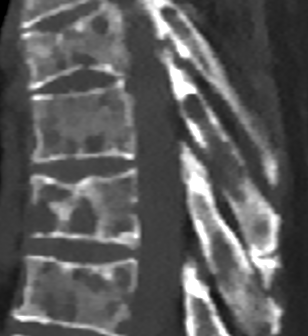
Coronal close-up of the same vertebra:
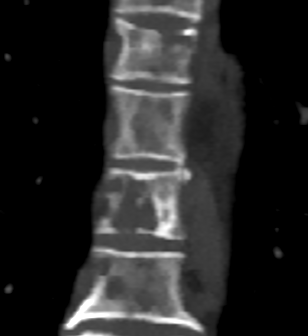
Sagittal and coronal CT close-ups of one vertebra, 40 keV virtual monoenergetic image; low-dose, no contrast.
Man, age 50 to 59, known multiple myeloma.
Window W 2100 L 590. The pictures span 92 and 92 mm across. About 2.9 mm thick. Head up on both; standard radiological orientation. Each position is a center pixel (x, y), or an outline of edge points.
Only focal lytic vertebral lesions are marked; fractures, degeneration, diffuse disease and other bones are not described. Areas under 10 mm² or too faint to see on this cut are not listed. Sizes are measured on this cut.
The pictures show the thoracic spine.
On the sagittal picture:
[{"label": "lytic lesion", "size": "1.2 x 0.5 cm", "location": "center (75, 60)"},
{"label": "lytic lesion", "size": "0.6 x 0.5 cm", "location": "center (99, 24)"},
{"label": "lytic lesion", "size": "1.1 x 0.5 cm", "location": "center (51, 133)"},
{"label": "lytic lesion", "size": "0.7 x 0.5 cm", "location": "center (97, 143)"},
{"label": "lytic lesion", "size": "1.7 x 0.9 cm", "location": "in 2 parts (size of the first), center (47, 208) and center (83, 216)"},
{"label": "lytic lesion", "size": "1.1 x 0.8 cm", "location": "in 4 parts (size of the first), center (58, 305), outline (80, 268) (90, 276) (100, 276) (107, 283) (107, 288) (94, 291) (82, 280) (74, 279) (73, 273), center (123, 278) and center (111, 308)"}]
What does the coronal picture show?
[{"label": "lytic lesion", "size": "0.9 x 0.5 cm", "location": "in 2 parts (size of the first), center (176, 41) and center (162, 67)"},
{"label": "lytic lesion", "size": "1.3 x 0.7 cm", "location": "center (146, 130)"},
{"label": "lytic lesion", "size": "1.9 x 1.3 cm", "location": "center (132, 204)"},
{"label": "lytic lesion", "size": "0.9 x 0.7 cm", "location": "in 2 parts (size of the first), center (142, 298) and center (117, 287)"}]
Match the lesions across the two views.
The lesion at center (51, 133) (sagittal) is the one at center (146, 130) (coronal): 5 mm front to back, 8 mm side to side, 11 mm tall.